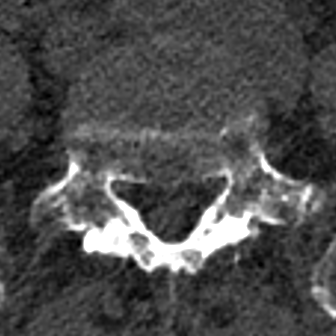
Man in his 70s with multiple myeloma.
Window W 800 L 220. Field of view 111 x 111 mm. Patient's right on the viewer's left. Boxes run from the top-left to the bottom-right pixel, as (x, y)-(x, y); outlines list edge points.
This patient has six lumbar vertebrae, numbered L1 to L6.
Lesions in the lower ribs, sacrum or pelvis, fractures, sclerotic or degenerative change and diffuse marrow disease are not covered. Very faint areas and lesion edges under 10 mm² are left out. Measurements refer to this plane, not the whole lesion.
Transverse CT image centered on the spine, conventional reconstruction; low-dose, no contrast.
Region: lumbar spine.
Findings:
10 x 6 mm focal lytic lesion, at (84, 142)-(101, 170). Focal lytic lesion, 6 x 5 mm, at (229, 137)-(245, 152).
Summary: two focal lytic lesions. The largest measures 10 x 6 mm.